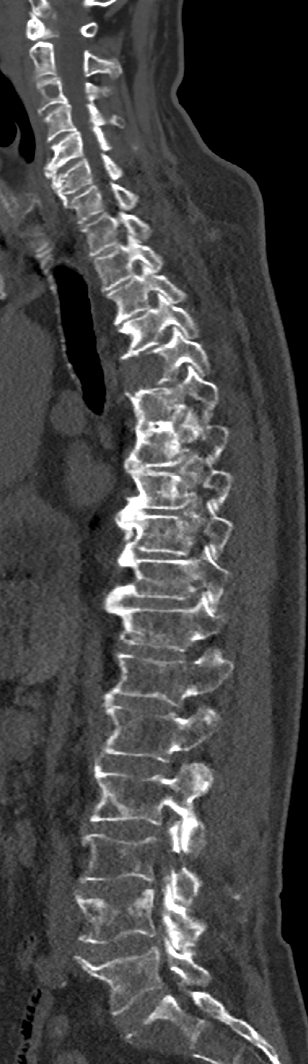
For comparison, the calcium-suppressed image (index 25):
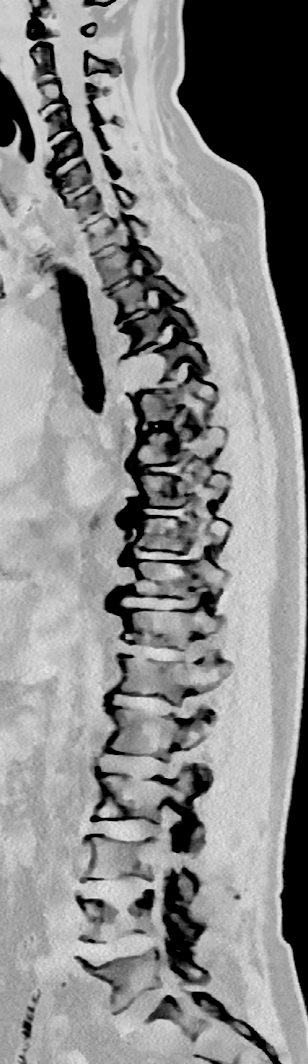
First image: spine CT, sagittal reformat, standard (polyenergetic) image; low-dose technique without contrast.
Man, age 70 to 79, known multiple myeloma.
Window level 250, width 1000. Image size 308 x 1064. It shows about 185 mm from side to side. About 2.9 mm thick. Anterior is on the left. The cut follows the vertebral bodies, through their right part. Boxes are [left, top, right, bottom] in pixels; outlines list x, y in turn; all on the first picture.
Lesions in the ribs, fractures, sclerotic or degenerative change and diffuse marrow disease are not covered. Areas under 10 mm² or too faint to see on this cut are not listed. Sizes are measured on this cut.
Levels shown: C1 to L5.
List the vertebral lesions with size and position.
10 x 8 mm osteolytic lesion, at [44, 85, 58, 97]. 14 x 8 mm osteolytic lesion, at [113, 254, 126, 275]. Osteolytic lesion, 9 x 4 mm, at [141, 331, 153, 343]. Osteolytic lesion, 28 x 18 mm, outline [150, 354, 157, 354, 165, 360, 161, 377, 156, 383, 127, 384, 126, 379, 129, 374, 124, 362, 129, 358, 139, 358]. 10 x 8 mm osteolytic lesion, at [140, 445, 152, 461]. 11 x 8 mm osteolytic lesion, at [160, 519, 177, 532]. Osteolytic lesion, 11 x 9 mm, at [139, 563, 155, 577]. 12 x 7 mm osteolytic lesion, at [165, 564, 182, 575]. Osteolytic lesion, 6 x 4 mm, at [153, 620, 162, 628]. 8 x 3 mm osteolytic lesion, at [173, 613, 178, 625]. Osteolytic lesion, 6 x 3 mm, at [144, 685, 151, 692]. Osteolytic lesion, 8 x 4 mm, at [191, 676, 204, 682]. Osteolytic lesion, 18 x 11 mm, at [142, 724, 160, 750]. 11 x 8 mm osteolytic lesion, at [99, 804, 116, 816]. Osteolytic lesion, 9 x 6 mm, at [106, 776, 119, 785]. 27 x 17 mm osteolytic lesion, outline [130, 778, 136, 778, 140, 783, 145, 781, 153, 782, 158, 786, 165, 787, 168, 792, 161, 797, 158, 802, 141, 803, 139, 807, 137, 807, 133, 798, 124, 798, 124, 783]. 22 x 16 mm osteolytic lesion, outline [102, 846, 112, 846, 119, 854, 117, 857, 112, 858, 114, 862, 118, 863, 120, 868, 120, 872, 116, 876, 93, 875, 99, 864, 98, 847]. 14 x 11 mm osteolytic lesion, at [135, 844, 152, 865]. Osteolytic lesion, 8 x 4 mm, at [87, 908, 98, 915]. 22 x 13 mm osteolytic lesion, outline [121, 910, 127, 911, 128, 914, 134, 918, 134, 926, 130, 929, 123, 929, 114, 937, 107, 939, 102, 936, 103, 933, 101, 930, 101, 926, 112, 924]. 11 x 8 mm osteolytic lesion, at [131, 972, 145, 988].
Summary: 21 osteolytic lesions.